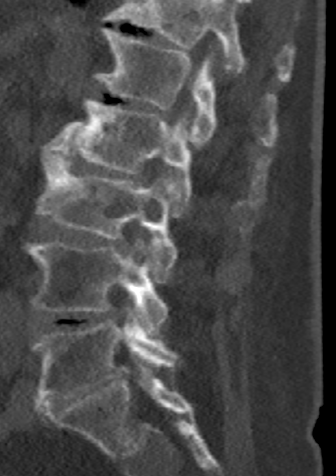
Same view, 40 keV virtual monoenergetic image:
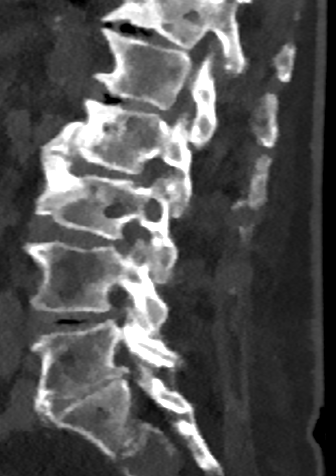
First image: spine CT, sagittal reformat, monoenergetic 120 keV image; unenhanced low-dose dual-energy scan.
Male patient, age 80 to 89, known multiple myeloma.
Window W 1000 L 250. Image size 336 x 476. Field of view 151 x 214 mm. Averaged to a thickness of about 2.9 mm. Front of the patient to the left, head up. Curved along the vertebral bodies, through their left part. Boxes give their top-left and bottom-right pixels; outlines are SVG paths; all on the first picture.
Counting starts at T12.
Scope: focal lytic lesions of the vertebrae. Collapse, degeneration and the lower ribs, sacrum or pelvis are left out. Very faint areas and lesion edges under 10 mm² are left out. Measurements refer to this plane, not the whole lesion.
Vertebrae in view: T12 to L5.
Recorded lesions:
Focal lytic lesion, 0.7 x 0.5 cm, at x1=183 y1=10 x2=197 y2=22. Focal lytic lesion, 1.2 x 0.8 cm, at x1=104 y1=197 x2=127 y2=217. Focal lytic lesion, 0.8 x 0.7 cm, at x1=146 y1=203 x2=160 y2=219. 2.4 x 1.7 cm focal lytic lesion, outline M70 251L78 256L75 262L77 270L84 268L88 257H93V265L91 275L80 284L81 291L77 292L73 299L63 301L57 293V285L51 282L53 276L51 267L64 259Z. Focal lytic lesion, 0.8 x 0.6 cm, at x1=60 y1=349 x2=73 y2=363.
Summary: five focal lytic lesions. The largest measures 2.4 x 1.7 cm.